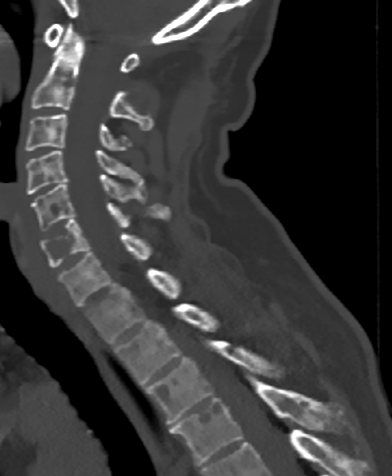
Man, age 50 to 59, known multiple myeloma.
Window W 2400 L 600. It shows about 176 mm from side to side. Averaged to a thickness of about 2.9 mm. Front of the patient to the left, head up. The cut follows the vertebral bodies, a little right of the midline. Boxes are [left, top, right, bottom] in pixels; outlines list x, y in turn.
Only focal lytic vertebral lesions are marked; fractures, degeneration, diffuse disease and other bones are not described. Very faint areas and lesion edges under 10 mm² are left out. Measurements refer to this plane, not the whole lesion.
Sagittal reconstruction of a spine CT, 40 keV virtual monoenergetic image; low-dose, no contrast.
Levels shown: C1 to T5.
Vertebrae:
C1: [44, 24, 138, 72]; C2: [31, 25, 153, 129]; C3: [24, 114, 131, 150]; C4: [26, 151, 142, 192]; C5: [31, 174, 145, 230]; C6: [39, 204, 169, 266]; C7: [59, 233, 149, 306]; T1: [87, 270, 179, 342]; T2: [115, 304, 216, 383]; T3: [148, 342, 279, 422]; T4: [170, 383, 342, 464]; T5: [201, 430, 370, 475]
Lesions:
| Finding | Size | Location |
|---|---|---|
| osteolytic lesion | 6 mm | [39, 94, 51, 101] |
| osteolytic lesion | 7 mm | [64, 72, 71, 86] |
| osteolytic lesion | 7 mm | [33, 131, 43, 143] |
| osteolytic lesion | 5 mm | [33, 176, 40, 184] |
| osteolytic lesion | 5 mm | [50, 204, 60, 215] |
| osteolytic lesion | 14 mm | [46, 230, 73, 258] |
| osteolytic lesion | 9 mm | [156, 385, 170, 402] |
| osteolytic lesion | 6 mm | [200, 412, 210, 422] |
| osteolytic lesion | 5 mm | [211, 404, 220, 413] |